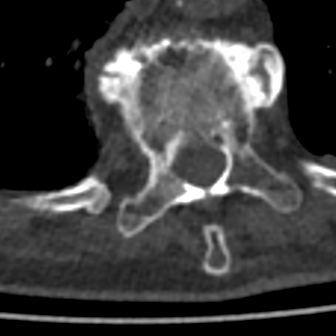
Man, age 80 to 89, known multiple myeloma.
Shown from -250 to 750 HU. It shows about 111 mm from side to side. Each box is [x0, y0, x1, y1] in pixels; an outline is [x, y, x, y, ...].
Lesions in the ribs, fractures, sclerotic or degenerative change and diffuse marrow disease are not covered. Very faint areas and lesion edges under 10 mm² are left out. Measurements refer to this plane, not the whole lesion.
Transverse CT image centered on the spine, conventional reconstruction; unenhanced low-dose dual-energy scan.
Region: thoracic spine.
The vertebra's cross-section is at [99, 36, 302, 235].
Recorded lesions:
1.4 x 0.6 cm focal osteolytic lesion, in 3 parts (size of the first), outline [150, 66, 156, 66, 163, 72, 157, 76, 154, 99, 145, 106, 140, 101, 140, 89], outline [168, 48, 187, 53, 187, 59, 180, 70, 161, 63, 161, 55] and [149, 138, 163, 150]; about 70 HU inside. Focal osteolytic lesion, 0.6 x 0.5 cm, at [235, 123, 249, 142].
Summary: two focal osteolytic lesions. The largest measures 1.4 x 0.6 cm.